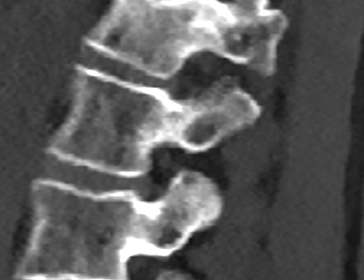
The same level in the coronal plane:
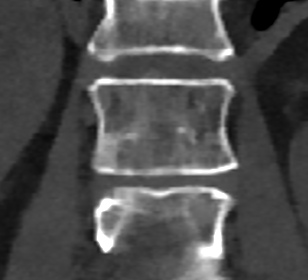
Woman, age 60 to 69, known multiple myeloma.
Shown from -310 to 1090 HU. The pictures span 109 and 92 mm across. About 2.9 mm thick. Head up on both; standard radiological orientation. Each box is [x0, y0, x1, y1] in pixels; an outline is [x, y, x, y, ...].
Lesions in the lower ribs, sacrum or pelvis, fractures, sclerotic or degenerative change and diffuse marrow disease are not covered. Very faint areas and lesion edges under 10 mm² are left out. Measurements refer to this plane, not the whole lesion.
Sagittal and coronal CT close-ups of one vertebra, monoenergetic 40 keV image; non-contrast, dual-layer spectral CT.
Region: thoracic and lumbar spine.
Centered on L1. Also in view: T12 and L2.
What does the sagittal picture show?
7 x 4 mm focal lytic lesion, at [231, 35, 249, 51]. Focal lytic lesion, 7 x 4 mm, at [107, 147, 125, 165]. Focal lytic lesion, 10 x 7 mm, outline [124, 110, 127, 110, 129, 116, 136, 121, 132, 125, 133, 132, 119, 141, 115, 136, 117, 132, 114, 128, 114, 115].
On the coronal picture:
10 x 5 mm focal lytic lesion, outline [114, 99, 120, 100, 125, 110, 118, 116, 121, 125, 118, 130, 114, 129, 113, 118, 107, 114]. 12 x 6 mm focal lytic lesion, outline [216, 107, 220, 108, 217, 130, 207, 132, 204, 138, 199, 140, 196, 138, 196, 128, 211, 127, 207, 112, 210, 108].
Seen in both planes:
The lesion at [114, 110, 136, 141] (sagittal) is the one at [196, 107, 220, 140] (coronal): 7 mm front to back, 7 mm side to side, 10 mm tall.